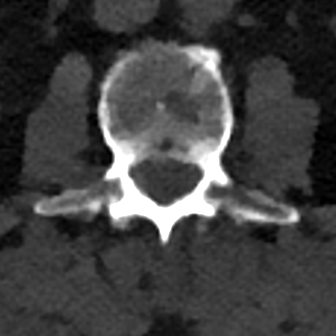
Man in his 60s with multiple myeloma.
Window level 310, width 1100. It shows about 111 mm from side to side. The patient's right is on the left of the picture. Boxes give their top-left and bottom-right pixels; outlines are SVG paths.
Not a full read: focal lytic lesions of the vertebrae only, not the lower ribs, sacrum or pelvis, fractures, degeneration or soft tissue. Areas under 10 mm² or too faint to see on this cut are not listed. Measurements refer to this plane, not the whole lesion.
Axial CT slice, enlarged on the vertebra, virtual monoenergetic reconstruction at 40 keV; low-dose, no contrast.
The slice lies in the lumbar spine.
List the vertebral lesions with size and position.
Focal lytic lesion, 15 mm, outline M167 90L183 93L187 99L198 102L199 121H178L175 113L166 112L165 93Z.
Summary: one focal lytic lesion.